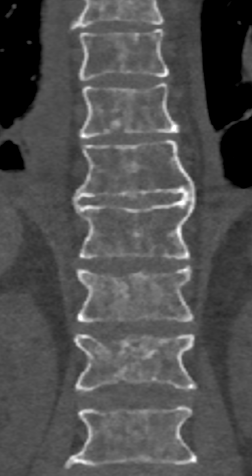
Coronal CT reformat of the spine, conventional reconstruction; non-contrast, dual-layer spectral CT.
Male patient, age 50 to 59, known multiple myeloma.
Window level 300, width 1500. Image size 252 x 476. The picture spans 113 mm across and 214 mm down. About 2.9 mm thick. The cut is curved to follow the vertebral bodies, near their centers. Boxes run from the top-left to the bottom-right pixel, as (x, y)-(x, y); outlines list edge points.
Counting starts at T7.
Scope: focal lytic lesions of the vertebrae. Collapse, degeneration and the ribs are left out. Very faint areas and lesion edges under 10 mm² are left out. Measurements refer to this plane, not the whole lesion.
Levels shown: T7 to L2.
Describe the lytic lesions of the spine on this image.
6 x 4 mm focal lytic lesion, at (87, 9)-(98, 18). Focal lytic lesion, 5 x 3 mm, at (106, 5)-(117, 12). Focal lytic lesion, 21 x 15 mm, in 2 parts (size of the first), (85, 37)-(119, 73) and (127, 36)-(155, 68). 22 x 15 mm focal lytic lesion, in 2 parts (size of the first), outline (160, 88) (162, 88) (163, 95) (158, 105) (159, 110) (157, 113) (164, 123) (161, 126) (156, 125) (156, 114) (151, 115) (151, 107) (146, 104) (141, 106) (146, 124) (138, 121) (133, 127) (133, 103) (135, 100) (139, 96) (150, 97) and outline (100, 90) (104, 90) (111, 98) (113, 106) (109, 109) (109, 112) (112, 114) (121, 113) (121, 116) (114, 117) (107, 125) (100, 130) (96, 130) (91, 128) (91, 121) (95, 117) (104, 117) (105, 110) (96, 101) (91, 101) (89, 94). 30 x 20 mm focal lytic lesion, in 2 parts (size of the first), outline (163, 145) (170, 146) (171, 153) (167, 163) (174, 174) (185, 180) (184, 184) (161, 188) (155, 186) (153, 182) (149, 182) (148, 187) (138, 188) (121, 183) (121, 177) (131, 177) (133, 173) (148, 167) (141, 162) (142, 154) (147, 154) (150, 151) (148, 148) (155, 148) (161, 152) (165, 149) and outline (90, 149) (115, 149) (121, 156) (117, 166) (125, 170) (124, 173) (106, 173) (107, 182) (103, 191) (97, 190) (97, 187) (101, 184) (99, 175) (104, 173) (106, 169) (98, 167) (93, 160) (93, 154) (96, 154) (97, 152) (89, 150). Focal lytic lesion, 24 x 16 mm, in 2 parts (size of the first), (93, 209)-(145, 246) and outline (171, 208) (185, 210) (185, 213) (177, 221) (172, 223) (172, 227) (166, 235) (176, 248) (174, 253) (169, 253) (169, 250) (165, 245) (162, 243) (155, 244) (152, 236) (146, 236) (144, 234) (144, 229) (155, 229) (166, 222) (162, 218) (166, 215) (161, 213) (159, 209). 7 x 5 mm focal lytic lesion, in 2 parts (size of the first), (86, 302)-(96, 317) and (106, 294)-(113, 300). 12 x 10 mm focal lytic lesion, at (156, 275)-(182, 296). Focal lytic lesion, 14 x 7 mm, at (84, 365)-(113, 383). 8 x 6 mm focal lytic lesion, in 2 parts (size of the first), (161, 359)-(176, 372) and (157, 342)-(174, 357). 18 x 11 mm focal lytic lesion, in 3 parts (size of the first), outline (99, 435) (104, 435) (109, 439) (113, 439) (112, 442) (106, 442) (106, 446) (125, 447) (116, 447) (113, 450) (108, 451) (105, 454) (104, 459) (96, 459) (88, 454) (87, 451) (93, 451) (95, 446) (94, 439), (113, 424)-(140, 436) and (88, 414)-(100, 426).
Total: eleven focal lytic lesions. The largest measures 30 x 20 mm.